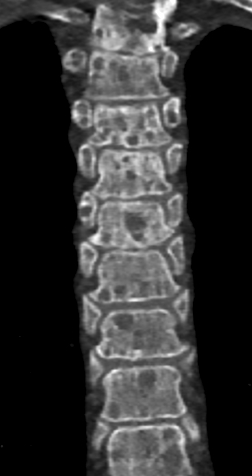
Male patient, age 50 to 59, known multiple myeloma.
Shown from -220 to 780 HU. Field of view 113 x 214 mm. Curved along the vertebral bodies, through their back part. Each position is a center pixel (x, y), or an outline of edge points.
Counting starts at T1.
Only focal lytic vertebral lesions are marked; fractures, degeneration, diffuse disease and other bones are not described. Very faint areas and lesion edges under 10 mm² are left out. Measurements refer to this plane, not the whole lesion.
Coronal reconstruction of a spine CT, conventional image; unenhanced low-dose dual-energy scan.
Vertebrae in view: T1 to T10.
Spine lesions on this image:
[{"label": "focal lytic lesion", "size": "15 mm", "location": "center (141, 19)", "density": "mean about 10 HU"},
{"label": "focal lytic lesion", "size": "5 mm", "location": "center (98, 64)"},
{"label": "focal lytic lesion", "size": "12 mm", "location": "center (118, 70)", "density": "mean about 110 HU"},
{"label": "focal lytic lesion", "size": "8 mm", "location": "center (152, 86)"},
{"label": "focal lytic lesion", "size": "5 mm", "location": "center (104, 133)"},
{"label": "focal lytic lesion", "size": "6 mm", "location": "seen as 2 separate areas, of which the first was measured, center (139, 122) and center (132, 140)"},
{"label": "focal lytic lesion", "size": "14 mm", "location": "center (135, 226)", "density": "mean about 80 HU"},
{"label": "focal lytic lesion", "size": "6 mm", "location": "center (104, 294)"},
{"label": "focal lytic lesion", "size": "4 mm", "location": "center (145, 286)"},
{"label": "focal lytic lesion", "size": "9 mm", "location": "center (123, 321)", "density": "mean about 70 HU"},
{"label": "focal lytic lesion", "size": "7 mm", "location": "center (114, 409)"},
{"label": "focal lytic lesion", "size": "8 mm", "location": "center (147, 378)"},
{"label": "focal lytic lesion", "size": "partly visible", "location": "seen as 2 separate areas, center (170, 460) and center (168, 433)", "density": "mean about 90 HU"}]